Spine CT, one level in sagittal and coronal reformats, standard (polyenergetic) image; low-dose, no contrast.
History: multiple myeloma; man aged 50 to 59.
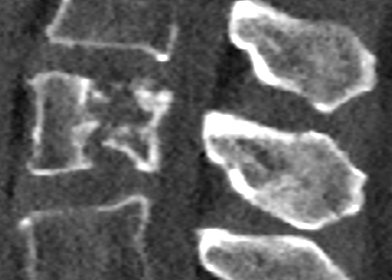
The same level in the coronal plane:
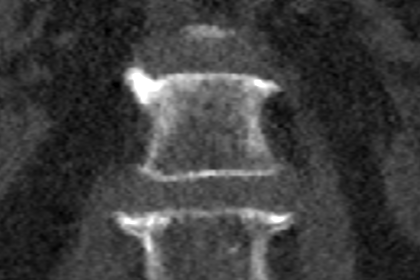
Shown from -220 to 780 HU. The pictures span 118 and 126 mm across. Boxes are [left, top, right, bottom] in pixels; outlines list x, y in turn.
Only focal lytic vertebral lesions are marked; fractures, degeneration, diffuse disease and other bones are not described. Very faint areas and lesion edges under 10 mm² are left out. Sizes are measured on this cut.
Region: lumbar spine.
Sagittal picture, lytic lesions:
8 x 6 mm osteolytic lesion, at [40, 145, 62, 168].
15 x 11 mm osteolytic lesion, in 2 parts (size of the first), [98, 90, 146, 126] and outline [100, 129, 107, 130, 101, 145, 109, 151, 120, 152, 127, 162, 101, 165, 84, 151, 87, 138]; about 60 HU inside.
7 x 3 mm osteolytic lesion, at [130, 137, 146, 156].
Partly shown osteolytic lesion, at [109, 233, 143, 279]; about 10 HU inside.
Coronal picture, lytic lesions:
10 x 7 mm osteolytic lesion, at [189, 146, 221, 169]; about 30 HU inside.
13 x 6 mm osteolytic lesion, at [226, 219, 250, 261]; about 10 HU inside.
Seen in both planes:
Sagittal [40, 145, 62, 168] matches coronal [189, 146, 221, 169]; AP 7 mm, transverse 10 mm, craniocaudal 7 mm.